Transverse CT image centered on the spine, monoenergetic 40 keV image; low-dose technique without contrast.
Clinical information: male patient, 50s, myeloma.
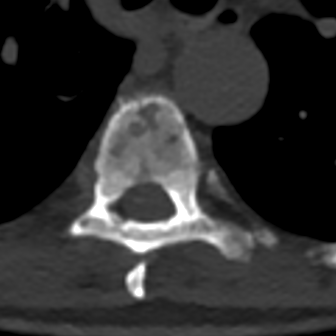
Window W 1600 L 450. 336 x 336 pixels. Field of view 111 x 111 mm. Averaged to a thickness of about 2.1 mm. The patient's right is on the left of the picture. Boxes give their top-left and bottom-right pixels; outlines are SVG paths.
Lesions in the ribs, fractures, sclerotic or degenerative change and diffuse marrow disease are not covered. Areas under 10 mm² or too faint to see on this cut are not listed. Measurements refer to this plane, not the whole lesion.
Thoracic spine.
Vertebra: x1=69 y1=95 x2=250 y2=256.
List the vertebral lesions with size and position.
0.5 x 0.3 cm focal osteolytic lesion, at x1=110 y1=144 x2=121 y2=155. Focal osteolytic lesion, 1.0 x 0.6 cm, seen as 2 separate areas, of which the first was measured, outline M151 104H155L158 108L152 113L155 126L151 132L150 127L145 126V119L139 115L140 109Z and x1=131 y1=123 x2=141 y2=133.
In all, two focal osteolytic lesions on this image. The largest measures 1.0 x 0.6 cm.